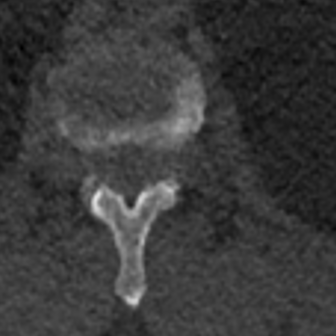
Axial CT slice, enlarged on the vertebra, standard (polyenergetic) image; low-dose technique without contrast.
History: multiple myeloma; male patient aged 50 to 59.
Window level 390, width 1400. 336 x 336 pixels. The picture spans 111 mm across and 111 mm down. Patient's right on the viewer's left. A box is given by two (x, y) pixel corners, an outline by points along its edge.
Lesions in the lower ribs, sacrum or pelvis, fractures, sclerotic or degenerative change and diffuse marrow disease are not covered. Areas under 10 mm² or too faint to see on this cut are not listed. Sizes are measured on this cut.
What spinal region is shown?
The slice lies in the lumbar spine.
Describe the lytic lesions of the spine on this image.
No focal lytic lesion is marked on this image.